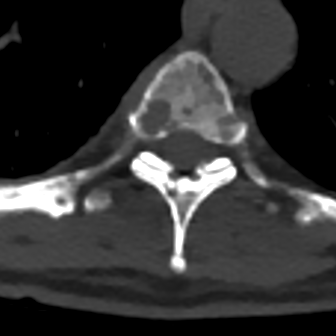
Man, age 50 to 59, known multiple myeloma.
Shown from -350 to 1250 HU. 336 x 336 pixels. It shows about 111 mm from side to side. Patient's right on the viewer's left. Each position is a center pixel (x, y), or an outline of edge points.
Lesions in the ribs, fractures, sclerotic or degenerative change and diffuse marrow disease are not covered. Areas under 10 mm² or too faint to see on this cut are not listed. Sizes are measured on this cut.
Spine CT, axial close-up, monoenergetic 40 keV image; low-dose, no contrast.
Thoracic spine.
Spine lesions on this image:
- Focal osteolytic lesion, 12 x 9 mm, at center (155, 116).
- Focal osteolytic lesion, 15 x 4 mm, outline (199, 64) (211, 73) (215, 89) (223, 94) (223, 103) (220, 104) (210, 97) (209, 85) (198, 73).